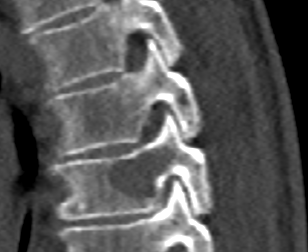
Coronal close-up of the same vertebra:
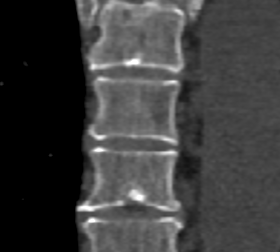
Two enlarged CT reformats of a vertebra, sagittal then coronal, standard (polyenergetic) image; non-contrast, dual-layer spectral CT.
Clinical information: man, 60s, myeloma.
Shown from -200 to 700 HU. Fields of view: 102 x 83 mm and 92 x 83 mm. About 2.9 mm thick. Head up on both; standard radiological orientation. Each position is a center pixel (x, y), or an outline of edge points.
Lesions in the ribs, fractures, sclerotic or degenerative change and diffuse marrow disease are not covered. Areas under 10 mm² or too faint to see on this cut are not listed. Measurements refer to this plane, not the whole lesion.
Region: thoracic spine.
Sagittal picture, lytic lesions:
13 x 8 mm lytic lesion, at center (94, 112). 21 x 15 mm lytic lesion, at center (138, 175).
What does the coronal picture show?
Lytic lesion, 14 x 9 mm, at center (155, 105).
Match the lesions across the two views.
The lesion at center (94, 112) (sagittal) is the one at center (155, 105) (coronal): 8 mm front to back, 9 mm side to side, 12 mm tall.